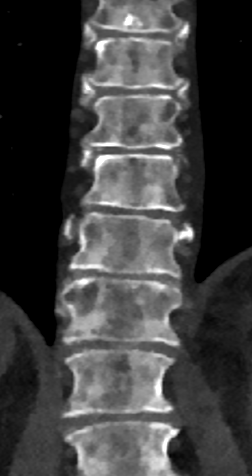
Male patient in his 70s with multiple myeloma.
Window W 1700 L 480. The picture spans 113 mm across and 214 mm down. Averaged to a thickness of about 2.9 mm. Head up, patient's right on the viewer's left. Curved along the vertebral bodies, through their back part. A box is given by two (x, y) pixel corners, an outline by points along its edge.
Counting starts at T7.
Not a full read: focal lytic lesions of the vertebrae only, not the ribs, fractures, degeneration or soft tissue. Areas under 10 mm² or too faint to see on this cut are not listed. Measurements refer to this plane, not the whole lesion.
Spine CT, coronal reformat, 40 keV virtual monoenergetic image; non-contrast, dual-layer spectral CT.
Vertebrae in view: T7 to L2.
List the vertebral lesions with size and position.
[{"label": "lytic lesion", "size": "5 by 3 mm", "location": "(98, 12)-(105, 23)"},
{"label": "lytic lesion", "size": "6 by 5 mm", "location": "(162, 15)-(173, 27)"},
{"label": "lytic lesion", "size": "10 by 4 mm", "location": "(128, 51)-(137, 70)"},
{"label": "lytic lesion", "size": "5 by 4 mm", "location": "(136, 112)-(146, 122)"},
{"label": "lytic lesion", "size": "9 by 5 mm", "location": "(163, 99)-(174, 117)"},
{"label": "lytic lesion", "size": "8 by 6 mm", "location": "(83, 282)-(98, 298)"},
{"label": "lytic lesion", "size": "9 by 7 mm", "location": "(114, 355)-(130, 372)"}]